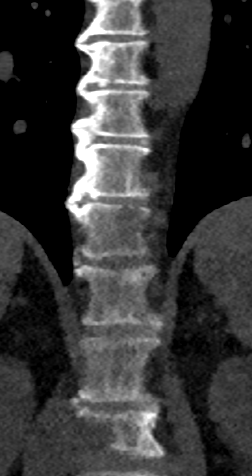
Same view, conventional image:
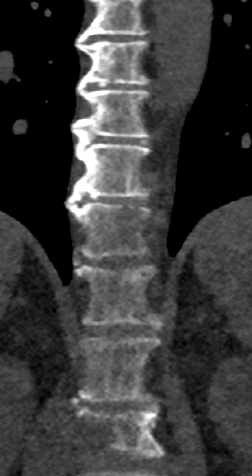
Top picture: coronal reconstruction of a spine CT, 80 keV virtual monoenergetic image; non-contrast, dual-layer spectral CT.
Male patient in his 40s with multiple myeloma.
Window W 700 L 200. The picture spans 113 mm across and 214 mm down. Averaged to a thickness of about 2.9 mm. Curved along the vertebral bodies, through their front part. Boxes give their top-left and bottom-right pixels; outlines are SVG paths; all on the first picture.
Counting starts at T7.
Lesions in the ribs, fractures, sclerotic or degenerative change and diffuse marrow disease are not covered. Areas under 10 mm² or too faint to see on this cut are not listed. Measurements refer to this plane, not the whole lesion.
Vertebrae in view: T7 to L3.
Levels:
T7: x1=79 y1=0 x2=144 y2=39
T8: x1=78 y1=42 x2=147 y2=88
T9: x1=74 y1=91 x2=147 y2=139
T10: x1=70 y1=140 x2=149 y2=201
T11: x1=67 y1=203 x2=149 y2=257
T12: x1=76 y1=267 x2=161 y2=326
L1: x1=80 y1=338 x2=160 y2=400
L2: x1=78 y1=409 x2=164 y2=455
L3: x1=80 y1=473 x2=154 y2=475
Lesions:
Focal lytic lesion, 0.4 x 0.4 cm, at x1=115 y1=63 x2=123 y2=71. Focal lytic lesion, 0.6 x 0.4 cm, at x1=115 y1=119 x2=123 y2=132. 2.1 x 0.7 cm focal lytic lesion, at x1=91 y1=237 x2=138 y2=252. Focal lytic lesion, 1.4 x 0.8 cm, at x1=115 y1=209 x2=142 y2=227. Focal lytic lesion, 1.2 x 0.8 cm, at x1=91 y1=423 x2=112 y2=446.
In all, five focal lytic lesions on this image. Largest: 2.1 x 0.7 cm.